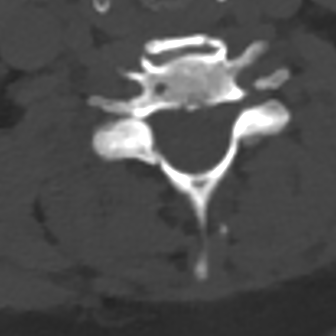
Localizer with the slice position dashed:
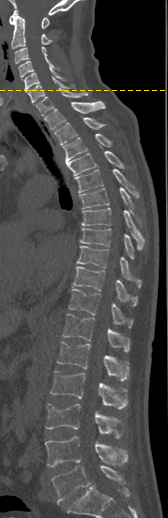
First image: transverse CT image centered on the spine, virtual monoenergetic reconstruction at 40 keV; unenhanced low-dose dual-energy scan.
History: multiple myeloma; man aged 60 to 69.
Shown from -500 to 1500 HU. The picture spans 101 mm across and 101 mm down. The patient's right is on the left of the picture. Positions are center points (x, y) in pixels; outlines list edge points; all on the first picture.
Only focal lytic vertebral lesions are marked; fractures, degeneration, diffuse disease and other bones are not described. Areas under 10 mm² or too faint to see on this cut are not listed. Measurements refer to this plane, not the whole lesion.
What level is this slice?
The slice cuts parts of C5, C6 and C7.
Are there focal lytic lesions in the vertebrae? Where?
No focal lytic lesion is marked on this image.